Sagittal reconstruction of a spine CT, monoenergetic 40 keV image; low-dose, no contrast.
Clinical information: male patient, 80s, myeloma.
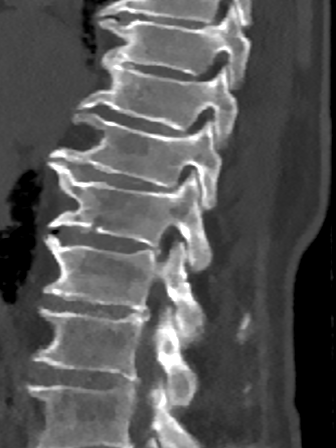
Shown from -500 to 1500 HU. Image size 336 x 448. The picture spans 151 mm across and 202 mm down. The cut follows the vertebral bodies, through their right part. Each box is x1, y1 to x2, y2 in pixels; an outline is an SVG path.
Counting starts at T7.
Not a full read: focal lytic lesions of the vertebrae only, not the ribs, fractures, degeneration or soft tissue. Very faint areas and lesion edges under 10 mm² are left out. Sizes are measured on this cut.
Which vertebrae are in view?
Vertebrae in view: T7 to L2.
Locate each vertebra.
T7: x1=107 y1=0 x2=251 y2=26; T8: x1=100 y1=5 x2=249 y2=84; T9: x1=81 y1=54 x2=236 y2=139; T10: x1=52 y1=115 x2=221 y2=208; T11: x1=50 y1=162 x2=210 y2=269; T12: x1=46 y1=237 x2=249 y2=343; L1: x1=33 y1=309 x2=195 y2=407; L2: x1=28 y1=382 x2=198 y2=447
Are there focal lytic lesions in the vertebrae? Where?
7 x 4 mm osteolytic lesion, at x1=92 y1=217 x2=104 y2=227.